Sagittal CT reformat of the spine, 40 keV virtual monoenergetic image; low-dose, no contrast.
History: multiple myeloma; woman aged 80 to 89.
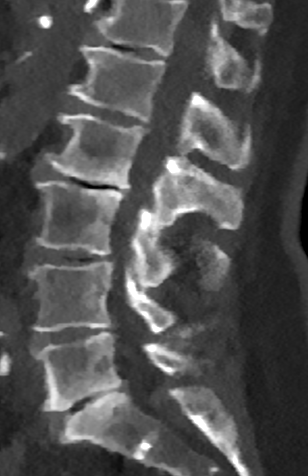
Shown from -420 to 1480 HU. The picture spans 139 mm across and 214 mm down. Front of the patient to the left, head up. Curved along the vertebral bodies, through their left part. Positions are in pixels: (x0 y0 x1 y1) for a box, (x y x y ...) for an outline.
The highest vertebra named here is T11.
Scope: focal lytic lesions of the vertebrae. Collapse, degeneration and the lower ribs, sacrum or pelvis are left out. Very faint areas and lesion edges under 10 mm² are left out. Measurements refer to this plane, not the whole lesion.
The image shows T11 to L5.
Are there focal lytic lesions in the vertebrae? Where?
16 x 6 mm focal osteolytic lesion, outline (105 142 114 142 111 148 112 155 100 153 97 155 90 155 80 147 81 143 103 144). Focal osteolytic lesion, 12 x 8 mm, outline (59 206 70 208 70 214 76 221 72 221 70 224 54 223 53 210). Focal osteolytic lesion, 6 x 4 mm, at (46 271 54 282).
Summary: three focal osteolytic lesions. The largest measures 16 x 6 mm.